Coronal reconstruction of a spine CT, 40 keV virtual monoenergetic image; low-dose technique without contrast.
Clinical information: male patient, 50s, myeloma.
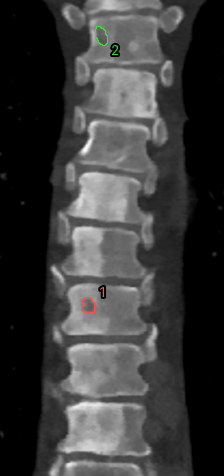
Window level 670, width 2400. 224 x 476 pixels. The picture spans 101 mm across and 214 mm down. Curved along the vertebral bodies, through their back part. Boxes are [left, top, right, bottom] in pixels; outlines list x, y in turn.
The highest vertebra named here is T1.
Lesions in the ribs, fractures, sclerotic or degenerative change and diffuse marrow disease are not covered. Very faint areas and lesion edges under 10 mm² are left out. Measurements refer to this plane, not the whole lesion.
Vertebrae in view: T1 to T10.
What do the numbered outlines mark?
1. Focal osteolytic lesion, 7 x 5 mm, at [82, 298, 93, 311].
2. Focal osteolytic lesion, 8 x 4 mm, at [96, 27, 106, 44].